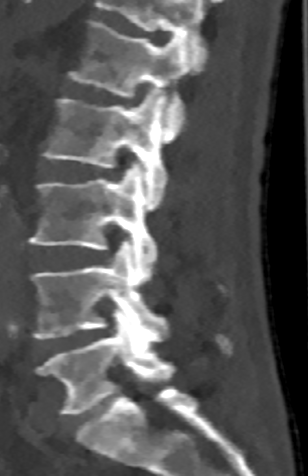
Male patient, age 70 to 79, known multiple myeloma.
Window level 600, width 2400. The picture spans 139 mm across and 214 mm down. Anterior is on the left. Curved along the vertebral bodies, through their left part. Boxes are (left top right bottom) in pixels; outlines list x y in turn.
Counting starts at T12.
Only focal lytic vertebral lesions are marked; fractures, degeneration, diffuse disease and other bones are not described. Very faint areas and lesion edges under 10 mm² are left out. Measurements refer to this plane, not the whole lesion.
Sagittal CT reformat of the spine, monoenergetic 40 keV image; non-contrast, dual-layer spectral CT.
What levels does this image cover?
Levels shown: T12 to L5.
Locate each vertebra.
T12: (95 0 206 72); L1: (68 22 191 141); L2: (43 88 167 209); L3: (29 163 156 282); L4: (31 242 169 350); L5: (36 312 230 413)
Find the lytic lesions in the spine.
- Partly shown focal lytic lesion, at (103 0 152 7).
- 9 mm focal lytic lesion, at (90 50 110 62).